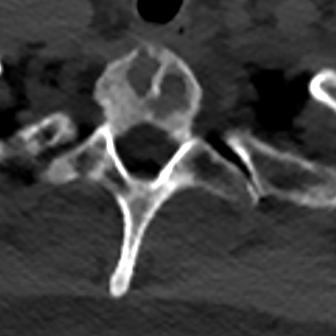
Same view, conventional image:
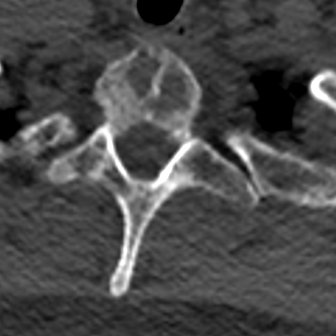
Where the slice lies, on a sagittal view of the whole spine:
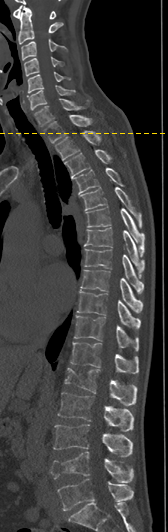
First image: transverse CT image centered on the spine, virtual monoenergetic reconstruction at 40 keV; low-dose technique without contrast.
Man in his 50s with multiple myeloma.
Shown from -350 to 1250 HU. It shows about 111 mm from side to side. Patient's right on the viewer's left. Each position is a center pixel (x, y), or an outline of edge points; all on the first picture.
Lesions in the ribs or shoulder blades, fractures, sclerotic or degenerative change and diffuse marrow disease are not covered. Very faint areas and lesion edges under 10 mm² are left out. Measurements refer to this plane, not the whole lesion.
The slice cuts parts of T1 and T2.
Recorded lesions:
| Label | Size on this cut | Position |
|---|---|---|
| focal osteolytic lesion | 15 by 10 mm | seen as 2 separate areas, of which the first was measured, outline (166, 75) (178, 75) (184, 81) (184, 104) (174, 108) (164, 117) (161, 111) (158, 114) (157, 109) (152, 106) (152, 101) (160, 95) (160, 85) and outline (140, 52) (156, 61) (156, 70) (151, 76) (151, 86) (142, 95) (131, 86) (127, 79) (127, 70) (135, 64) (135, 59) |
| focal osteolytic lesion | 6 by 4 mm | center (84, 161) |
| focal osteolytic lesion | 8 by 3 mm | center (114, 179) |
| focal osteolytic lesion | 10 by 8 mm | outline (201, 153) (205, 153) (212, 164) (221, 166) (220, 177) (212, 177) (208, 180) (200, 177) (194, 160) |